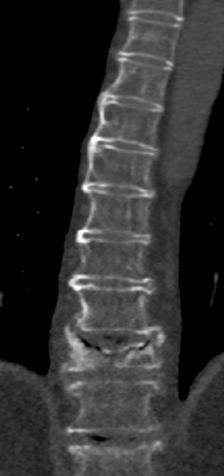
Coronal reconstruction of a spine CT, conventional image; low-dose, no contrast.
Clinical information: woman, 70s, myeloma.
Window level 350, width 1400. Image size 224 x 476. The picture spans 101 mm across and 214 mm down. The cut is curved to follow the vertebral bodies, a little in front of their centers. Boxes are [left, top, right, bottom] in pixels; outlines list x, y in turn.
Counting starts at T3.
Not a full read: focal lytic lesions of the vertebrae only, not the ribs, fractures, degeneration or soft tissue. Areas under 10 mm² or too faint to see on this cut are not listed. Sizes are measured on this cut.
The image shows T3 to L1.
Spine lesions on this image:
Focal lytic lesion, 15 by 8 mm, at [117, 70, 141, 94]; about 50 HU inside. 6 by 6 mm focal lytic lesion, seen as 2 separate areas, of which the first was measured, [117, 168, 130, 180] and [94, 158, 103, 172]. Focal lytic lesion, 14 by 7 mm, at [123, 198, 138, 225]. 6 by 3 mm focal lytic lesion, seen as 2 separate areas, of which the first was measured, [127, 294, 138, 301] and [114, 293, 123, 304]. Focal lytic lesion, 19 by 4 mm, at [87, 339, 128, 348]; about 40 HU inside.
Total: five focal lytic lesions. The largest measures 19 by 4 mm.